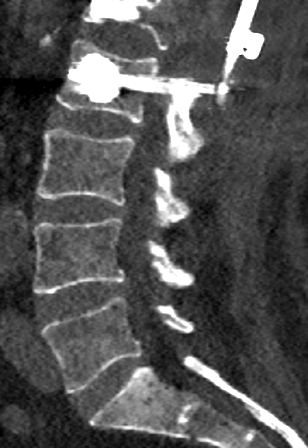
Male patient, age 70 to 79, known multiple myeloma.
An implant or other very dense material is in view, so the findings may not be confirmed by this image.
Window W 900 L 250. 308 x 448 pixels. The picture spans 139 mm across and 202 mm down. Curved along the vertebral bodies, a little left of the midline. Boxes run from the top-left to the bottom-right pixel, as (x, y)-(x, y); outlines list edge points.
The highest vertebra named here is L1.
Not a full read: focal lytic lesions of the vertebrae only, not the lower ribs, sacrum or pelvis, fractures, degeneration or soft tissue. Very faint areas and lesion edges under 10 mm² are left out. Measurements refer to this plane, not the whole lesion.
Spine CT, sagittal reformat, standard (polyenergetic) image; non-contrast, dual-layer spectral CT.
Levels shown: L1 to L5.
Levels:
L1: (83, 0)-(188, 49)
L2: (56, 40)-(201, 157)
L3: (37, 129)-(186, 225)
L4: (33, 218)-(192, 292)
L5: (41, 298)-(192, 392)
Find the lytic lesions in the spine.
No focal lytic lesion is marked on this image.